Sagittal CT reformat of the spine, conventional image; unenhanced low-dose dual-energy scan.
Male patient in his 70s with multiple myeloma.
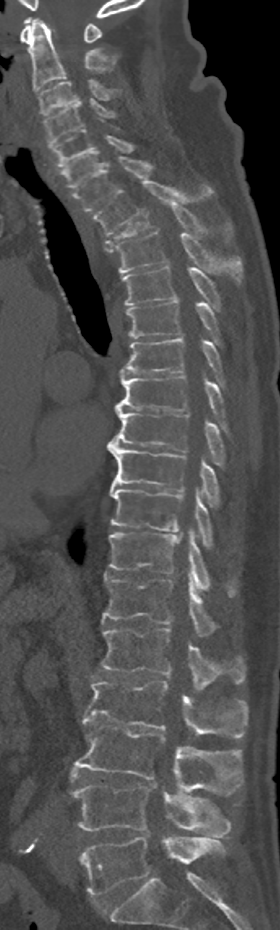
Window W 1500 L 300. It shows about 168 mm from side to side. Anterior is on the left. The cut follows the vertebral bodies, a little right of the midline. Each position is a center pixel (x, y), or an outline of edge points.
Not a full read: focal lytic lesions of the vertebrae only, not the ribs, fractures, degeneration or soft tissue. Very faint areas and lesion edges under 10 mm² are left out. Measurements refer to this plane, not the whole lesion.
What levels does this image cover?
The image shows C1 to L5.
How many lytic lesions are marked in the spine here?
Six focal osteolytic lesions.
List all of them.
11 by 6 mm focal osteolytic lesion, at center (45, 63).
9 by 6 mm focal osteolytic lesion, at center (57, 127).
17 by 9 mm focal osteolytic lesion, at center (74, 144).
9 by 6 mm focal osteolytic lesion, in 2 parts (size of the first), center (147, 503) and center (146, 516).
19 by 12 mm focal osteolytic lesion, at center (194, 772).
6 by 4 mm focal osteolytic lesion, at center (99, 883).